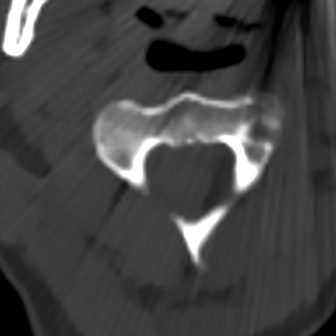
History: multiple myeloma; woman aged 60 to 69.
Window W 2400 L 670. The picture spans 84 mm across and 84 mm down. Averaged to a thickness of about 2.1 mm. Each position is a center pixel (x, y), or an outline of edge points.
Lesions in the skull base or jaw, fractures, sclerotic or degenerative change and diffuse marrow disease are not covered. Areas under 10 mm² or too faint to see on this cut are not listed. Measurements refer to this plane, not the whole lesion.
Axial CT of the spine, zoomed in, 40 keV virtual monoenergetic image; low-dose technique without contrast.
The slice passes through C2.
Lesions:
No lytic lesion was outlined on this cut.